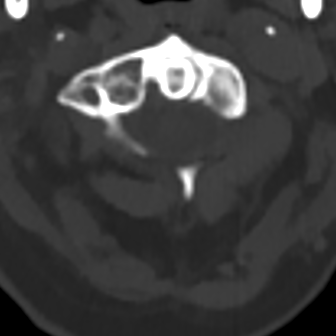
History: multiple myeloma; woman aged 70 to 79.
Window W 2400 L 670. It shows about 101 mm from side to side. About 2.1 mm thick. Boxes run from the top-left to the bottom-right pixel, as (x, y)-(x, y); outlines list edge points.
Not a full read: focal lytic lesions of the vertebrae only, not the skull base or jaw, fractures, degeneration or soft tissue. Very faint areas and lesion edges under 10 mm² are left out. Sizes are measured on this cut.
Axial CT slice, enlarged on the vertebra, 40 keV virtual monoenergetic image; low-dose, no contrast.
The slice cuts parts of C1 and C2.
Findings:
No lytic lesion was outlined on this cut.